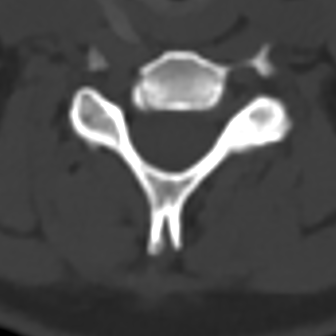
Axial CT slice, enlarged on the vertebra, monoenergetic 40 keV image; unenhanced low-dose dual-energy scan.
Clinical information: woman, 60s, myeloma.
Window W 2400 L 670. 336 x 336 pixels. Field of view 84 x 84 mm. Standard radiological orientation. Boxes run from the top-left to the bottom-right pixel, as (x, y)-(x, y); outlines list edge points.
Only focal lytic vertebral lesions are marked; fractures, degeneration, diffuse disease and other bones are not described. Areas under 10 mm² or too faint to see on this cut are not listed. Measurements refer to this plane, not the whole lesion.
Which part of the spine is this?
The slice lies in the cervical spine.
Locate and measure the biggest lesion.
No lytic lesion is recorded on this cut.